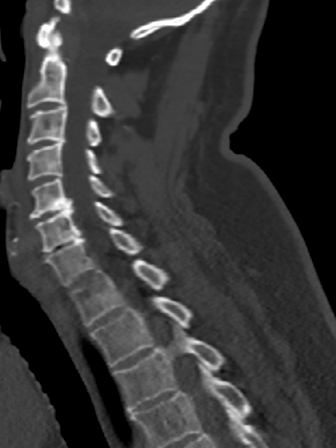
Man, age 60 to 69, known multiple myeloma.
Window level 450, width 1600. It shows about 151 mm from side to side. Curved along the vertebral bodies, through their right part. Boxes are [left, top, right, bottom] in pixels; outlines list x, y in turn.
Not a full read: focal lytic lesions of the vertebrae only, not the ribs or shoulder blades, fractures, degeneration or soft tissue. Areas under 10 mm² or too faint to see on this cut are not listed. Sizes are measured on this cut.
Sagittal CT reformat of the spine, standard (polyenergetic) image; non-contrast, dual-layer spectral CT.
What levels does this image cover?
The image shows C1 to T5.
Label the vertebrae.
C1: [37, 18, 122, 64]; C2: [26, 36, 112, 115]; C3: [28, 104, 101, 145]; C4: [28, 142, 99, 179]; C5: [30, 176, 111, 218]; C6: [36, 202, 122, 252]; C7: [45, 229, 142, 285]; T1: [71, 260, 166, 325]; T2: [91, 297, 192, 365]; T3: [114, 329, 224, 411]; T4: [130, 367, 250, 447]; T5: [185, 413, 268, 447]
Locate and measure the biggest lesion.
9 x 4 mm lytic lesion, in 2 parts (size of the first), [154, 419, 166, 436] and [166, 417, 177, 428].
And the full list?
- 5 x 3 mm lytic lesion, at [78, 290, 88, 297].
- 9 x 4 mm lytic lesion, in 2 parts (size of the first), [154, 419, 166, 436] and [166, 417, 177, 428].